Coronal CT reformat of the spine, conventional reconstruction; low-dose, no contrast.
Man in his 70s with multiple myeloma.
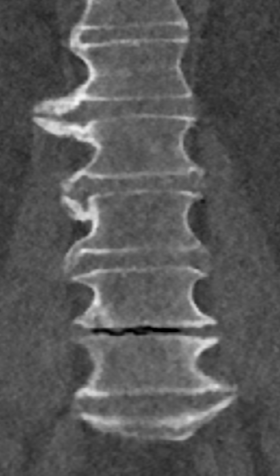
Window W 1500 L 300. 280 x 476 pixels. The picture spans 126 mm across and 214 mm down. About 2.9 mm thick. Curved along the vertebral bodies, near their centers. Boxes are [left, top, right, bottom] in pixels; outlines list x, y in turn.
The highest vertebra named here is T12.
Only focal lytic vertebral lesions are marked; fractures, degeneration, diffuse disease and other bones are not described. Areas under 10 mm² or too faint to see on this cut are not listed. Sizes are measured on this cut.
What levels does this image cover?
The image shows T12 to L5.
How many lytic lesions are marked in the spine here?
One focal lytic lesion.
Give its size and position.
- Partly shown focal lytic lesion, outline [136, 0, 151, 0, 151, 2, 147, 2, 145, 5, 141, 5, 139, 8, 135, 10, 134, 13, 136, 14, 135, 16, 137, 18, 133, 21, 125, 21, 126, 18, 118, 9, 119, 6, 117, 3, 119, 2, 120, 7, 140, 6, 141, 5].